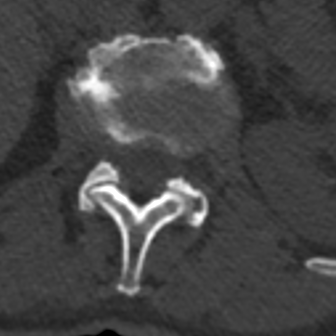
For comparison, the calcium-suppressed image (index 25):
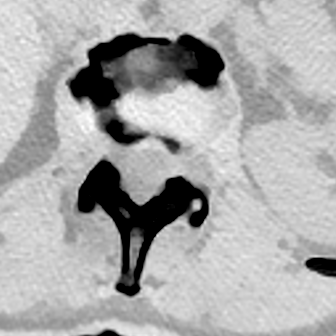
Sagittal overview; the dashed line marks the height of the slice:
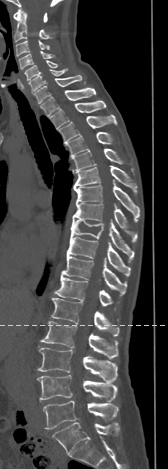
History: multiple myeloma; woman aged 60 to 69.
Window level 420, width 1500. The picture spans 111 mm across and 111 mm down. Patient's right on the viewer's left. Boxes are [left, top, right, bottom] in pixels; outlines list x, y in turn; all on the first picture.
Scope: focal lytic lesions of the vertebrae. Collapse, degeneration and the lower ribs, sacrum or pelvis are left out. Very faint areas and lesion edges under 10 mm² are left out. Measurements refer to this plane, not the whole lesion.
Top picture: spine CT, axial close-up, conventional reconstruction; unenhanced low-dose dual-energy scan.
Levels in the slice: L1 and L2.
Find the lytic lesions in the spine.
No focal lytic lesion is marked on this image.